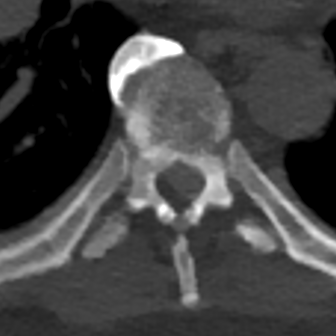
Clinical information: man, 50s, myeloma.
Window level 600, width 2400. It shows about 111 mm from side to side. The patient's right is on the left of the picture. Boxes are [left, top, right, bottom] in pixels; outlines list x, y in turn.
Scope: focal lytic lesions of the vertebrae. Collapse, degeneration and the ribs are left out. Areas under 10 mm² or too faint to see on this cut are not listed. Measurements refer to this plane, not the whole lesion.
Axial CT of the spine, zoomed in, virtual monoenergetic reconstruction at 40 keV; low-dose, no contrast.
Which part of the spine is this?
Thoracic spine.
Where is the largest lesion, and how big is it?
No lytic lesion was outlined on this cut.